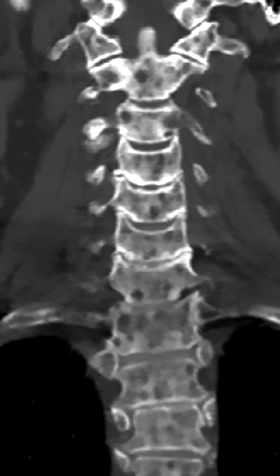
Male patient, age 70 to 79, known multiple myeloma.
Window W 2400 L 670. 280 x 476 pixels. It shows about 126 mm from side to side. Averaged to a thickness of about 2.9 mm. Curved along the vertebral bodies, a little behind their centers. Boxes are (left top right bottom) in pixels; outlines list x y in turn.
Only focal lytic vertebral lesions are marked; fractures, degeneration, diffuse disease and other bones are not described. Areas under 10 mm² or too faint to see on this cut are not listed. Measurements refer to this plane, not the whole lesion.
Coronal CT reformat of the spine, virtual monoenergetic reconstruction at 40 keV; unenhanced low-dose dual-energy scan.
The image shows C1 to T4.
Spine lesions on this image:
- Osteolytic lesion, 6 mm, at (103 71 115 84).
- Osteolytic lesion, 6 mm, at (135 71 147 82).
- Osteolytic lesion, 5 mm, at (122 112 130 120).
- Osteolytic lesion, 8 mm, at (164 117 180 126).
- Osteolytic lesion, 10 mm, at (153 154 164 174).
- Osteolytic lesion, 5 mm, at (150 208 158 218).
- Osteolytic lesion, 5 mm, at (133 290 142 300).
- Osteolytic lesion, 12 mm, at (118 314 132 339).
- Osteolytic lesion, 10 mm, seen as 2 separate areas, of which the first was measured, (179 305 188 325) and (155 311 169 319).
- Osteolytic lesion, 5 mm, at (141 370 147 381).
- Osteolytic lesion, 6 mm, at (155 387 163 398).